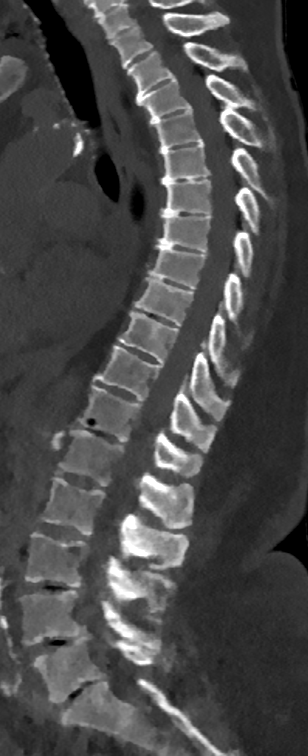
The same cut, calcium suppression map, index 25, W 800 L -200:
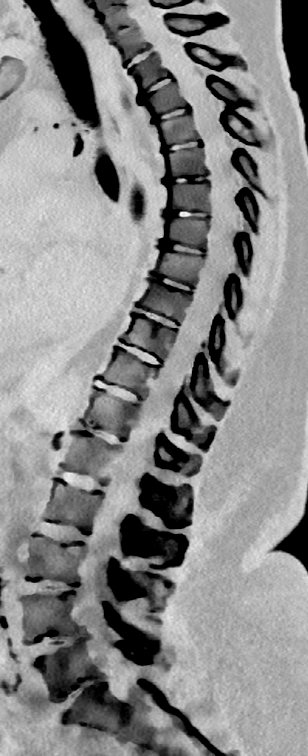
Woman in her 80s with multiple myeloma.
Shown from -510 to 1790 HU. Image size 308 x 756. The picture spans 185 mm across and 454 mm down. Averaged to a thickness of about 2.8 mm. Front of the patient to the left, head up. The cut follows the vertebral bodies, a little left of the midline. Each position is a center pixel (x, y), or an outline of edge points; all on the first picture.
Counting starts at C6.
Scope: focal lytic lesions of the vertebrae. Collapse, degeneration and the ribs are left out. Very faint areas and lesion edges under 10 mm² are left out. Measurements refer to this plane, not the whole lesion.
First image: spine CT, sagittal reformat, 40 keV virtual monoenergetic image; unenhanced low-dose dual-energy scan.
Levels shown: C6 to L5.
Recorded lesions:
Osteolytic lesion, 8 x 5 mm, at center (74, 550).